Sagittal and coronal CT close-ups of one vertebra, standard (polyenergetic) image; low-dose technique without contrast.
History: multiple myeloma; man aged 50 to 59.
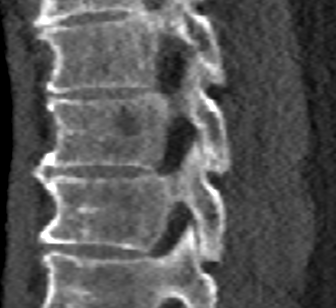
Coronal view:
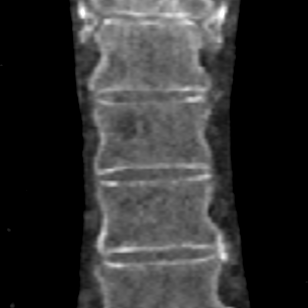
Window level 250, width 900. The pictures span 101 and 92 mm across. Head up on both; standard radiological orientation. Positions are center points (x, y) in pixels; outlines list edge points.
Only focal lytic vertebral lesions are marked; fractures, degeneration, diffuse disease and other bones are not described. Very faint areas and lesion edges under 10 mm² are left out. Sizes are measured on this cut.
The pictures show the thoracic spine.
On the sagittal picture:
Partly shown osteolytic lesion, at center (65, 5).
9 x 6 mm osteolytic lesion, outline (123, 106) (134, 117) (137, 125) (134, 134) (123, 134) (115, 124) (119, 108).
13 x 6 mm osteolytic lesion, outline (106, 266) (123, 266) (124, 271) (132, 275) (133, 282) (128, 285) (91, 284) (96, 277) (96, 269).
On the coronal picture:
- 8 x 6 mm osteolytic lesion, outline (125, 113) (132, 113) (136, 119) (136, 130) (130, 138) (124, 137) (114, 128) (118, 118).
- 10 x 4 mm osteolytic lesion, at center (122, 239).
- 14 x 6 mm osteolytic lesion, outline (104, 271) (123, 271) (124, 276) (133, 278) (136, 285) (142, 288) (141, 300) (137, 304) (132, 304) (131, 290) (112, 282) (110, 276) (103, 275).
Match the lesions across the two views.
The lesion at center (126, 120) (sagittal) is the one at center (125, 125) (coronal): 7 mm front to back, 7 mm side to side, 9 mm tall.
The lesion at center (112, 275) (sagittal) is the one at center (122, 287) (coronal): 13 mm front to back, 12 mm side to side, 10 mm tall.